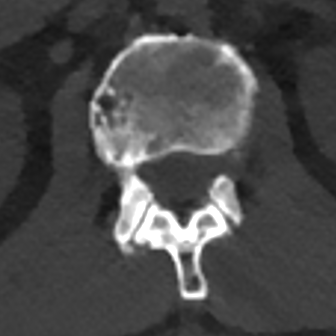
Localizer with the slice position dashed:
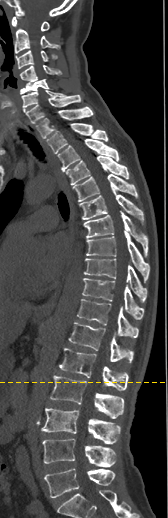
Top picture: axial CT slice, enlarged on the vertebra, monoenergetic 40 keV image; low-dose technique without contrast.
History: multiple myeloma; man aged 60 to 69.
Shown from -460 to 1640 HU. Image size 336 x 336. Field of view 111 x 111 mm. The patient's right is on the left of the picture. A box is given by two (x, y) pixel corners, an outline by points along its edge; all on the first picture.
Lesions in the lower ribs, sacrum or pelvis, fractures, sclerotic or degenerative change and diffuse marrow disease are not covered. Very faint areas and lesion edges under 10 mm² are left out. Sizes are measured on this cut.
Levels in the slice: L1 and L2.
The vertebra's cross-section is at (89, 33)-(256, 251).
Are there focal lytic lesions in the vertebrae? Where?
[{"label": "focal osteolytic lesion", "size": "6 x 5 mm", "location": "(98, 96)-(114, 114)"}]